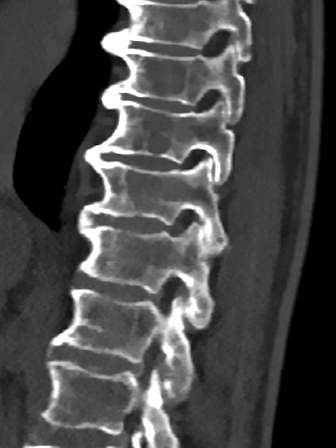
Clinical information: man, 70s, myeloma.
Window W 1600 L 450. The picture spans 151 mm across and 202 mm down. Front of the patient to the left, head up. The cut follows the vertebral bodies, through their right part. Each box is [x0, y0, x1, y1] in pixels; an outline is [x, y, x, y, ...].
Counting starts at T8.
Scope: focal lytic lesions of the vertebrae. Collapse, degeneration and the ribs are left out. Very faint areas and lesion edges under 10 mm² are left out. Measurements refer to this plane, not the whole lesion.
Sagittal CT reformat of the spine, monoenergetic 40 keV image; unenhanced low-dose dual-energy scan.
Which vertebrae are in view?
The image shows T8 to L3.
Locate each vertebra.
T8: [103, 0, 250, 61]
T9: [102, 43, 244, 120]
T10: [88, 100, 234, 182]
T11: [79, 156, 225, 251]
T12: [79, 222, 213, 327]
L1: [50, 289, 194, 399]
L2: [42, 362, 177, 447]
L3: [25, 432, 141, 447]
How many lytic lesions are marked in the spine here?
One osteolytic lesion.
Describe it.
Osteolytic lesion, 1.1 x 0.9 cm, outline [153, 132, 157, 132, 168, 139, 169, 147, 165, 152, 150, 152, 148, 150, 149, 138].